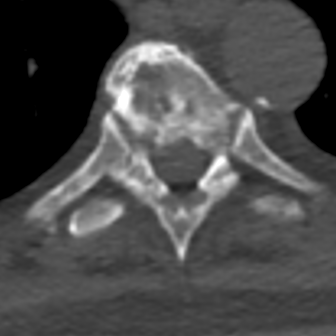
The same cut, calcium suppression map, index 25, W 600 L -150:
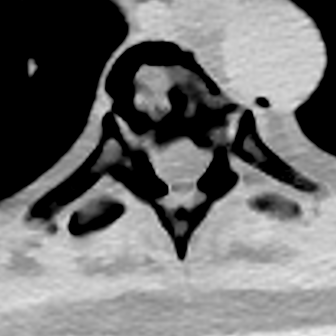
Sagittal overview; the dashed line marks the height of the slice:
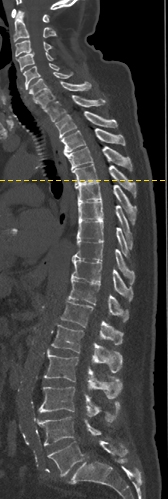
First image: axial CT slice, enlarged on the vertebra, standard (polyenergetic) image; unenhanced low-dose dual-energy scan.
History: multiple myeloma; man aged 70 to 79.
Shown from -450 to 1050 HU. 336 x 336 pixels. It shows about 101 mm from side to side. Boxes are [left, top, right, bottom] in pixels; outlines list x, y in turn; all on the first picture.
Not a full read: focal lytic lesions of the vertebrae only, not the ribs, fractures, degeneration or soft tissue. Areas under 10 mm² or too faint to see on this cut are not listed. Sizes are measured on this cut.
The slice cuts parts of T5 and T6.
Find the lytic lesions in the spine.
| Label | Size on this cut | Position |
|---|---|---|
| osteolytic lesion | 1.2 x 0.6 cm | in 2 parts (size of the first), [135, 91, 170, 111] and [135, 65, 163, 85] |